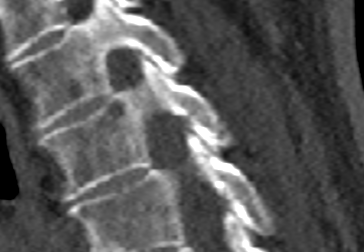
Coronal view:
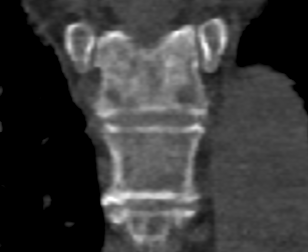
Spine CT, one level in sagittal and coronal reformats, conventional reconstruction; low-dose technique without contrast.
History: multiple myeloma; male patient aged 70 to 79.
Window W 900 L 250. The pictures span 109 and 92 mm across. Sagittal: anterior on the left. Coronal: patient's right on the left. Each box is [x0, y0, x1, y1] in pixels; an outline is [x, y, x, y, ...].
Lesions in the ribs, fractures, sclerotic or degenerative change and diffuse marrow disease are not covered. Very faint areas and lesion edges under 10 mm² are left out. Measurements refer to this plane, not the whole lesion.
Thoracic spine.
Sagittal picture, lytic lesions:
- Partly shown lytic lesion, at [9, 0, 27, 12].
- 5 mm lytic lesion, at [28, 64, 40, 78].
- 6 mm lytic lesion, at [69, 80, 80, 98].
- 10 mm lytic lesion, at [74, 152, 92, 183].
- 5 mm lytic lesion, at [108, 103, 121, 118].
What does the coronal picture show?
- 6 mm lytic lesion, at [176, 88, 194, 104].
- 16 mm lytic lesion, outline [177, 157, 187, 160, 180, 188, 142, 187, 149, 176, 172, 172, 177, 164]; mean about 80 HU.
- 6 mm lytic lesion, at [146, 217, 159, 234].
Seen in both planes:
Sagittal [69, 80, 80, 98] matches coronal [176, 88, 194, 104]; AP 3 mm, transverse 6 mm, craniocaudal 6 mm.
The lesion at [74, 152, 92, 183] (sagittal) is the one at [142, 157, 187, 189] (coronal): 6 mm front to back, 14 mm side to side, 10 mm tall.